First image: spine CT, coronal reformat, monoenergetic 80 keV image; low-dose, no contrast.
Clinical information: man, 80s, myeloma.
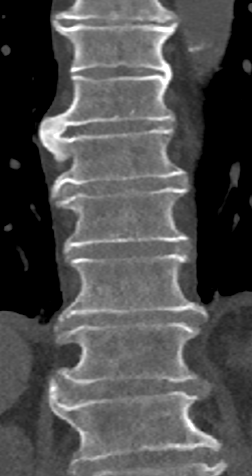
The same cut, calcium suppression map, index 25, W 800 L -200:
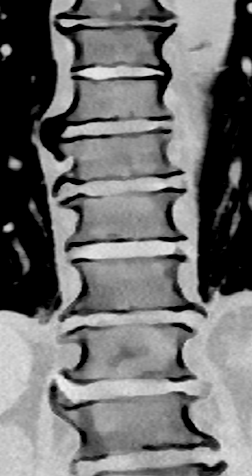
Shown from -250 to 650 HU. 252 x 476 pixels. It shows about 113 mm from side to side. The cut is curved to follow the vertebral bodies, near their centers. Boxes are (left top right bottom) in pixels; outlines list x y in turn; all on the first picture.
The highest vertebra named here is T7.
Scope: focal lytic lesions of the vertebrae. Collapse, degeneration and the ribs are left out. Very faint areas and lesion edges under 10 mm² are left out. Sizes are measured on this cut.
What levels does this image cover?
Vertebrae in view: T7 to L3.
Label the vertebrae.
T7: (56 0 174 20)
T8: (56 25 174 73)
T9: (41 74 172 133)
T10: (41 130 183 194)
T11: (56 188 187 249)
T12: (59 253 205 319)
L1: (58 324 198 383)
L2: (49 391 220 462)
L3: (95 462 226 475)
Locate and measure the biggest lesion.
- 8 x 3 mm focal osteolytic lesion, at (130 147 146 154).